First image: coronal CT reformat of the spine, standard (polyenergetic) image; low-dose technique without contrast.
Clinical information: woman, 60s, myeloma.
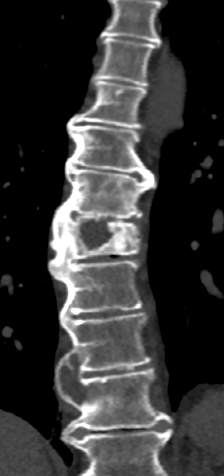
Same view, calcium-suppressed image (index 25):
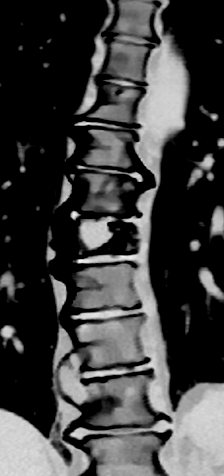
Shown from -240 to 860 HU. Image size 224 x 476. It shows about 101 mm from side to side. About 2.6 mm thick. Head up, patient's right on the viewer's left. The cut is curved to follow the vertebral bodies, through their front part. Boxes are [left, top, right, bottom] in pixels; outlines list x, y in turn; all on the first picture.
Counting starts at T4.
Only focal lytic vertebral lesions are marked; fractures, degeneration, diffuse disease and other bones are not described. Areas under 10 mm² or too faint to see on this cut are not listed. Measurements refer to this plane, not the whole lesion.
Levels shown: T4 to L1.
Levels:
T4: [102, 0, 161, 41]
T5: [96, 39, 155, 84]
T6: [68, 82, 145, 127]
T7: [66, 126, 153, 179]
T8: [53, 169, 154, 238]
T9: [49, 215, 139, 269]
T10: [51, 261, 141, 316]
T11: [57, 314, 150, 374]
T12: [57, 354, 170, 434]
L1: [63, 431, 170, 475]
Spine lesions on this image:
[{"label": "lytic lesion", "size": "14 by 12 mm", "location": "[80, 220, 110, 247]", "density": "attenuation near 40 HU"},
{"label": "lytic lesion", "size": "22 by 14 mm", "location": "outline [73, 354, 77, 355, 77, 361, 79, 363, 75, 376, 77, 381, 83, 387, 88, 387, 93, 384, 97, 389, 96, 391, 88, 391, 87, 394, 90, 397, 85, 398, 80, 403, 75, 401, 63, 390, 61, 382, 61, 368, 67, 366, 71, 370, 74, 369, 74, 366, 70, 362, 70, 358]", "density": "attenuation near 40 HU"},
{"label": "lytic lesion", "size": "5 by 3 mm", "location": "[125, 387, 135, 395]"}]